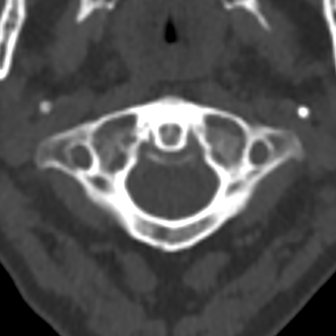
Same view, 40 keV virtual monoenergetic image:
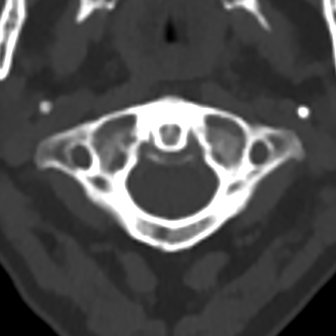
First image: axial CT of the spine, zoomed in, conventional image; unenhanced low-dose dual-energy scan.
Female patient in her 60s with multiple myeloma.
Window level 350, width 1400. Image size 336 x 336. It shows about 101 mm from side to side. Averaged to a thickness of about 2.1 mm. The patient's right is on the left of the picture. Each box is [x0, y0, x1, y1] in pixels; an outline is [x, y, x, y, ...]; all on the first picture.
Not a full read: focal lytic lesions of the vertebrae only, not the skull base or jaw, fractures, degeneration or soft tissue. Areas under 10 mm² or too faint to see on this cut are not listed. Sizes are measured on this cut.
The slice cuts parts of C1 and C2.
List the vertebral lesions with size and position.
No focal lytic lesion is marked on this image.